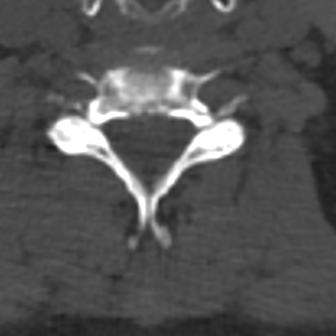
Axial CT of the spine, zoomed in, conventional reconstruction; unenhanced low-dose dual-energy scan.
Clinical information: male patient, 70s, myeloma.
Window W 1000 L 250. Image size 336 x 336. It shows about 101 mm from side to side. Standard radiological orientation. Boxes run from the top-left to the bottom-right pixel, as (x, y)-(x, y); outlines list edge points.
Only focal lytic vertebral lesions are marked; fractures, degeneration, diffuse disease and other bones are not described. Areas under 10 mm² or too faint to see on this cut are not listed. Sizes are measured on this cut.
Region: cervical spine.
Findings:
No focal lytic lesion is marked on this image.